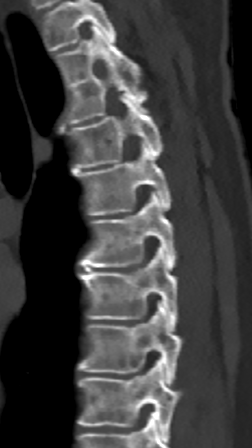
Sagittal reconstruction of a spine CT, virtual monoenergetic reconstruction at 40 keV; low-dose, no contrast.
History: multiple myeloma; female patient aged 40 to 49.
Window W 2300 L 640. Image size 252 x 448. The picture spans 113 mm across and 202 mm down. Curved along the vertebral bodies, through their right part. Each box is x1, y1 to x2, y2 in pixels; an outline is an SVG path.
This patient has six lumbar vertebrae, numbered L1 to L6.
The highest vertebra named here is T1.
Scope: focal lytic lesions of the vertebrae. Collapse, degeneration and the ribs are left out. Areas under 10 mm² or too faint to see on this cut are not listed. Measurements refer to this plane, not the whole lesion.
Vertebrae in view: T1 to T11.
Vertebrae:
T1: x1=32 y1=0 x2=58 y2=7; T2: x1=42 y1=0 x2=115 y2=50; T3: x1=56 y1=27 x2=141 y2=87; T4: x1=66 y1=76 x2=145 y2=122; T5: x1=71 y1=99 x2=161 y2=168; T6: x1=79 y1=145 x2=170 y2=214; T7: x1=81 y1=195 x2=174 y2=267; T8: x1=82 y1=246 x2=176 y2=329; T9: x1=79 y1=306 x2=180 y2=382; T10: x1=77 y1=363 x2=178 y2=440; T11: x1=78 y1=418 x2=167 y2=447
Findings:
[{"label": "focal osteolytic lesion", "size": "6 x 3 mm", "location": "x1=49 y1=31 x2=55 y2=44"},
{"label": "focal osteolytic lesion", "size": "9 x 6 mm", "location": "x1=88 y1=131 x2=102 y2=150"}]